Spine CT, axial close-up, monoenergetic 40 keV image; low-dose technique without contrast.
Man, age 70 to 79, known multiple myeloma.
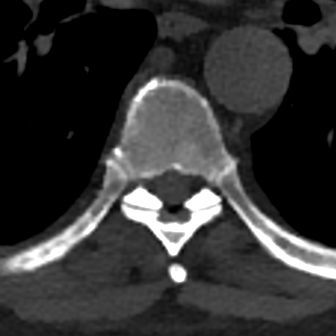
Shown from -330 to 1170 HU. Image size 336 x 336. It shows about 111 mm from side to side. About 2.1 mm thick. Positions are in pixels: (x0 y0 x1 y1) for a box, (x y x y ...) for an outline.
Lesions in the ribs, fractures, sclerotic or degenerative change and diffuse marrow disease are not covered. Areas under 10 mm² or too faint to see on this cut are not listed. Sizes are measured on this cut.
The slice lies in the thoracic spine.
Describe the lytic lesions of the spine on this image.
No lytic lesion is recorded on this cut.